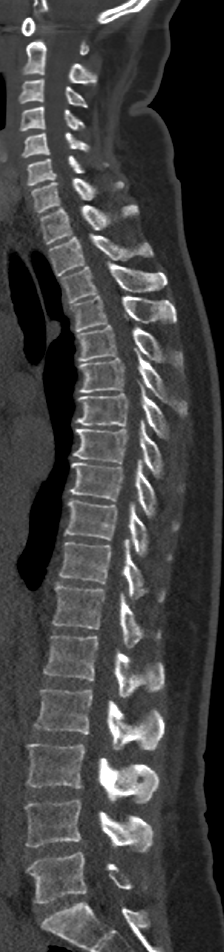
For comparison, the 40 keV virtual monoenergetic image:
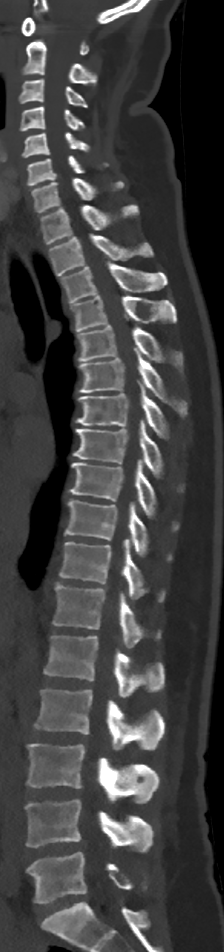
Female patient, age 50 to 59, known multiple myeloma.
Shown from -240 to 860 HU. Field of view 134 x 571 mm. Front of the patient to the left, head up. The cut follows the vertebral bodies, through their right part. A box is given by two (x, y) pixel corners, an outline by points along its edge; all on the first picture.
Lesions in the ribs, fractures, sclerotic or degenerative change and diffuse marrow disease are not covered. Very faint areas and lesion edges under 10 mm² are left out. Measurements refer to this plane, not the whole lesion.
First image: sagittal CT reformat of the spine, conventional reconstruction; low-dose, no contrast.
Levels shown: C1 to L5.
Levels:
C1: (22, 17)-(88, 54); C2: (23, 41)-(96, 84); C3: (19, 79)-(87, 106); C4: (20, 107)-(84, 130); C5: (22, 133)-(88, 156); C6: (28, 157)-(82, 185); C7: (33, 178)-(93, 211); T1: (40, 205)-(137, 243); T2: (48, 236)-(152, 276); T3: (62, 265)-(166, 302); T4: (71, 296)-(176, 331); T5: (79, 326)-(182, 364); T6: (80, 352)-(186, 414); T7: (78, 386)-(165, 436); T8: (74, 422)-(162, 476); T9: (71, 463)-(154, 514); T10: (65, 501)-(146, 555); T11: (59, 539)-(145, 597); T12: (52, 585)-(160, 647); L1: (43, 636)-(165, 696); L2: (34, 689)-(163, 749); L3: (27, 744)-(159, 801); L4: (25, 800)-(153, 852); L5: (27, 852)-(130, 903)
Spine lesions on this image:
| Label | Size on this cut | Position |
|---|---|---|
| focal lytic lesion | 1.2 x 0.8 cm | (137, 302)-(150, 319) |
| focal lytic lesion | 0.4 x 0.3 cm | (95, 415)-(100, 419) |